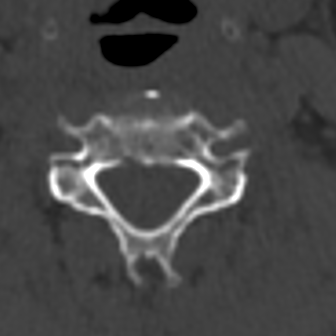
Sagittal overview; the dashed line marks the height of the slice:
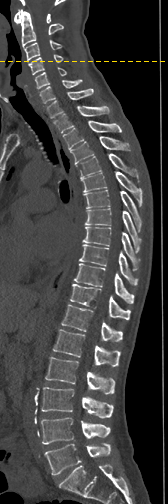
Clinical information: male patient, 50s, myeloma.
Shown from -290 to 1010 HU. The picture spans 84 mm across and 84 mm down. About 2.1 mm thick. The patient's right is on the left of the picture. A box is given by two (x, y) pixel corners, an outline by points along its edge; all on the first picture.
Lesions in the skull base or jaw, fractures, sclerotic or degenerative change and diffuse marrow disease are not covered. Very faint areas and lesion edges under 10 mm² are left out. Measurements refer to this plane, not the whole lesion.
Top picture: spine CT, axial close-up, conventional reconstruction; low-dose, no contrast.
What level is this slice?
The slice passes through C4.
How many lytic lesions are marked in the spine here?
No lytic lesion was outlined on this cut.